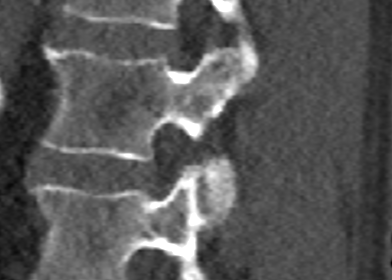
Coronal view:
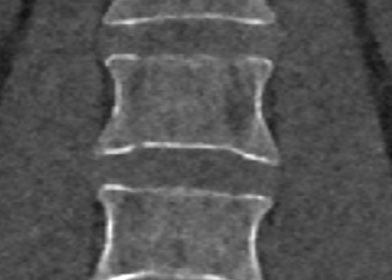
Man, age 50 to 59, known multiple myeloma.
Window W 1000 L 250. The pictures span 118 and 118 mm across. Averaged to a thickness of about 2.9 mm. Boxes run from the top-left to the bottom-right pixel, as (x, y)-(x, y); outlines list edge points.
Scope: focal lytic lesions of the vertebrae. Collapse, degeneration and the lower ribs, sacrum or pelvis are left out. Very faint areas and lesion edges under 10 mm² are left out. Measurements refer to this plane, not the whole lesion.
Spine CT, one level in sagittal and coronal reformats, conventional reconstruction; low-dose, no contrast.
Region: lumbar spine.
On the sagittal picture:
- 22 x 12 mm focal lytic lesion, outline (138, 70) (142, 70) (147, 79) (139, 87) (140, 92) (153, 95) (151, 109) (132, 103) (129, 107) (130, 113) (121, 120) (122, 124) (110, 134) (104, 134) (96, 122) (93, 106) (100, 105) (113, 88) (126, 89) (128, 81); about 30 HU inside.
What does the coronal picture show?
- 13 x 6 mm focal lytic lesion, at (126, 68)-(146, 110); about 40 HU inside.
- 12 x 8 mm focal lytic lesion, at (223, 99)-(251, 135); about 20 HU inside.
- 7 x 5 mm focal lytic lesion, at (122, 194)-(143, 212).
- 8 x 4 mm focal lytic lesion, at (172, 240)-(186, 266).
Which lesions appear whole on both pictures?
The lesion at (92, 70)-(153, 134) (sagittal) is the one at (223, 99)-(251, 135) (coronal): 18 mm front to back, 8 mm side to side, 19 mm tall.